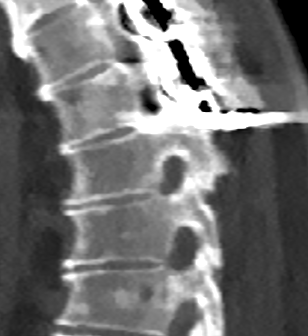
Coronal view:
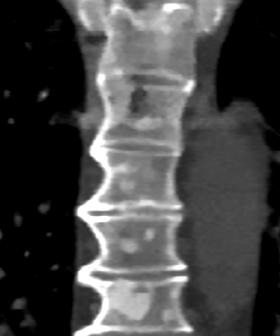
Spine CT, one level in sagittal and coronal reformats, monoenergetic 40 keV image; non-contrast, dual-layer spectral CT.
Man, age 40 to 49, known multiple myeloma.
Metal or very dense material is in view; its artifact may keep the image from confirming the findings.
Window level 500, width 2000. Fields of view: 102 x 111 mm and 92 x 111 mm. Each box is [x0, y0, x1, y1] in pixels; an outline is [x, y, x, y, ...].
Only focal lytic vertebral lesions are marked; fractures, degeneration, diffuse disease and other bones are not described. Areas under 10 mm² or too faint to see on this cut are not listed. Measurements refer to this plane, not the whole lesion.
The pictures show the thoracic spine.
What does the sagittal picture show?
5 x 4 mm osteolytic lesion, at [139, 286, 153, 301].
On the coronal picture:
- 9 x 5 mm osteolytic lesion, at [129, 87, 148, 112].